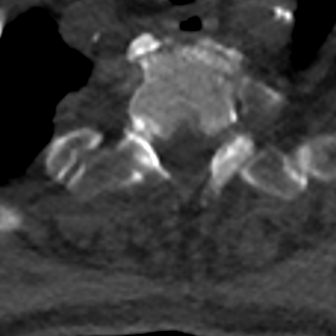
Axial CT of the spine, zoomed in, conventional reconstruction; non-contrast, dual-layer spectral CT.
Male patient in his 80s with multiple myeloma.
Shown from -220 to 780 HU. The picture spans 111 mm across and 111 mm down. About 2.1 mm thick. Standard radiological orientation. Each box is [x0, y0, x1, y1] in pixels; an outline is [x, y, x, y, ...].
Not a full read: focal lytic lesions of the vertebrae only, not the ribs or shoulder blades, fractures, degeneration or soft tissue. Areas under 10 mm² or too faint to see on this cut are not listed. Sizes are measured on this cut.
Region: cervical and thoracic spine.
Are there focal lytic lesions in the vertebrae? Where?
No lytic lesion was outlined on this cut.